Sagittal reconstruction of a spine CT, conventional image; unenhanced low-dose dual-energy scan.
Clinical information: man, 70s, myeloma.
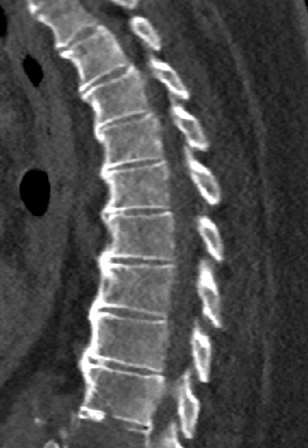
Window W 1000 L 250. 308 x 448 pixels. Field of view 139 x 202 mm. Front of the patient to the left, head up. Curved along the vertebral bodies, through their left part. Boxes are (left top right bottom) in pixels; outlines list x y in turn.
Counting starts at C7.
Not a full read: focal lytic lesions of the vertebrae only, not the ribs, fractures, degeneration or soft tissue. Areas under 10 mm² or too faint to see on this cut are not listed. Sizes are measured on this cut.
Vertebrae in view: C7 to T10.
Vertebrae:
C7: (27 0 45 11)
T1: (37 0 136 47)
T2: (61 17 160 91)
T3: (83 58 188 130)
T4: (96 98 208 170)
T5: (102 147 221 213)
T6: (100 212 223 262)
T7: (91 260 221 325)
T8: (83 312 210 381)
T9: (80 360 199 437)
T10: (52 421 181 447)
Recorded lesions:
9 x 6 mm osteolytic lesion, at (137 224 149 242). Osteolytic lesion, partly visible, outline (90 423 121 427 129 432 140 434 142 435 140 444 142 447 70 447 70 444 78 441 76 435 80 428).
Summary: two osteolytic lesions.